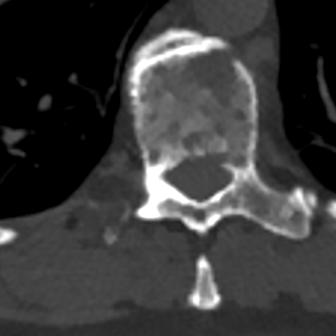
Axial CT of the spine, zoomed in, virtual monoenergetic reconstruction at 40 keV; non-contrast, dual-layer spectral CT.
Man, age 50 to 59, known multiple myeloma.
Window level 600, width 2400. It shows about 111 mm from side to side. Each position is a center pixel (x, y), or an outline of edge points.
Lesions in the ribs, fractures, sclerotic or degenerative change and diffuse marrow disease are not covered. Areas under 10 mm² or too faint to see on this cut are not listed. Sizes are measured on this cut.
The slice lies in the thoracic spine.
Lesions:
19 by 15 mm osteolytic lesion, seen as 2 separate areas, of which the first was measured, outline (215, 49) (227, 52) (228, 61) (234, 69) (234, 81) (229, 85) (234, 93) (228, 97) (226, 104) (221, 104) (217, 100) (210, 87) (200, 86) (196, 79) (191, 79) (192, 73) (188, 71) (191, 58) (205, 55) and outline (158, 67) (165, 67) (166, 76) (180, 88) (181, 94) (186, 97) (185, 101) (177, 101) (172, 93) (164, 88) (164, 80) (155, 73). 7 by 4 mm osteolytic lesion, at center (191, 140).
Summary: two osteolytic lesions. Largest: 19 by 15 mm.